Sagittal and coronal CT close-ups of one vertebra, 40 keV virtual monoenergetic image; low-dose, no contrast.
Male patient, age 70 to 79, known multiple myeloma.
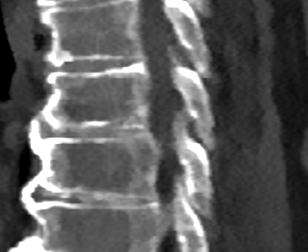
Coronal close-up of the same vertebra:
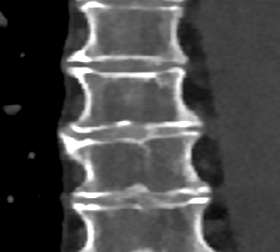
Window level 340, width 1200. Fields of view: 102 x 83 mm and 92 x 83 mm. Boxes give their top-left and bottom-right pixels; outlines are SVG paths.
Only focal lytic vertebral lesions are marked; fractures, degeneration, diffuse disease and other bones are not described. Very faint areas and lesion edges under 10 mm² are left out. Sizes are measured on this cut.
Region: thoracic spine.
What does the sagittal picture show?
No focal lytic lesion is marked on this image.
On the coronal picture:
13 x 11 mm focal osteolytic lesion, at x1=153 y1=209 x2=187 y2=242.